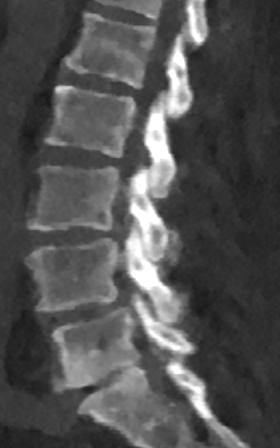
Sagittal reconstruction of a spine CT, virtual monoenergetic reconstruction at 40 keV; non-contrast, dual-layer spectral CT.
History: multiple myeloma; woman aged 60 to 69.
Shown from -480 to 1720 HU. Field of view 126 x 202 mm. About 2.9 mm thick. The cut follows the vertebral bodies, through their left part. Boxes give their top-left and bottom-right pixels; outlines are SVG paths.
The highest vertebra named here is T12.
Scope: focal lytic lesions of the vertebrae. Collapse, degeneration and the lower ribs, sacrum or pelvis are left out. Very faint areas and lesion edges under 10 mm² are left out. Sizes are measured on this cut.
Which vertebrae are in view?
Vertebrae in view: T12 to L5.
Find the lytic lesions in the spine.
7 x 4 mm lytic lesion, at x1=66 y1=96 x2=80 y2=104.
6 x 4 mm lytic lesion, at x1=98 y1=337 x2=106 y2=349.